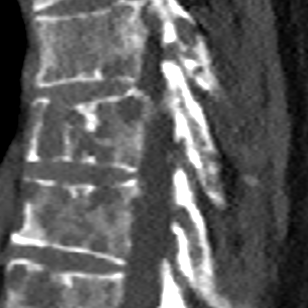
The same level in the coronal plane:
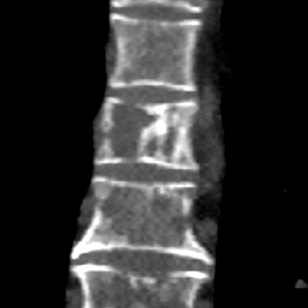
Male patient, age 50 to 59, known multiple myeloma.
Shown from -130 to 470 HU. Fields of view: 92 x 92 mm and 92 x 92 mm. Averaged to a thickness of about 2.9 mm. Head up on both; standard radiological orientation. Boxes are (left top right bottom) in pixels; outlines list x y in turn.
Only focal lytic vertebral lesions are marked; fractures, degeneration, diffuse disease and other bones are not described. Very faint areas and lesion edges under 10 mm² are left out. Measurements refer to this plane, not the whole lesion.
Spine CT, one level in sagittal and coronal reformats, monoenergetic 80 keV image; non-contrast, dual-layer spectral CT.
Region: thoracic spine.
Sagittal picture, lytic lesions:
Focal osteolytic lesion, 1.3 x 0.6 cm, outline (74 44 83 44 87 47 82 54 84 57 75 61 73 77 68 77 64 73 57 77 54 75 56 71 69 63 65 51). Focal osteolytic lesion, 1.0 x 0.6 cm, at (102 59 133 79). Focal osteolytic lesion, 0.7 x 0.4 cm, at (180 20 193 42). 2.5 x 1.7 cm focal osteolytic lesion, at (37 102 113 161). 0.8 x 0.7 cm focal osteolytic lesion, at (118 96 140 123). Focal osteolytic lesion, 1.6 x 0.8 cm, in 5 parts (size of the first), outline (96 190 116 190 121 198 115 203 100 203 93 209 84 210 85 219 92 225 91 231 86 233 77 223 81 218 76 209 86 204 89 193), (40 204 56 233), (91 236 107 251), (52 186 68 203) and (59 234 84 243). Focal osteolytic lesion, 0.6 x 0.4 cm, at (176 209 188 225). Focal osteolytic lesion, 0.5 x 0.4 cm, at (10 266 25 281). Focal osteolytic lesion, partly shown, at (25 272 60 307).
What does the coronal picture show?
0.8 x 0.5 cm focal osteolytic lesion, at (141 53 165 72). Focal osteolytic lesion, 1.7 x 1.2 cm, in 3 parts (size of the first), (111 103 152 156), (163 128 175 152) and (147 139 156 153). Focal osteolytic lesion, 1.2 x 0.9 cm, in 3 parts (size of the first), (102 187 137 216), (170 215 185 232) and (154 198 169 210). Focal osteolytic lesion, partly shown, outline (117 275 126 276 128 283 135 289 143 283 151 286 150 290 161 301 168 301 173 295 172 289 176 288 185 307 144 307 137 302 133 307 112 307 110 302 99 307 92 293 109 289 112 278).
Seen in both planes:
Sagittal (54 44 87 77) matches coronal (141 53 165 72); AP 10 mm, transverse 7 mm, craniocaudal 10 mm.